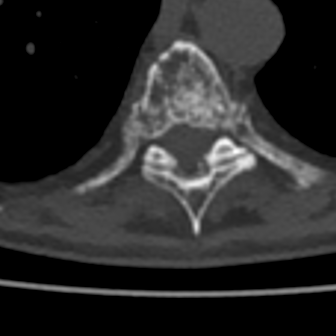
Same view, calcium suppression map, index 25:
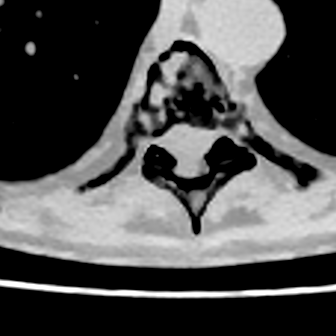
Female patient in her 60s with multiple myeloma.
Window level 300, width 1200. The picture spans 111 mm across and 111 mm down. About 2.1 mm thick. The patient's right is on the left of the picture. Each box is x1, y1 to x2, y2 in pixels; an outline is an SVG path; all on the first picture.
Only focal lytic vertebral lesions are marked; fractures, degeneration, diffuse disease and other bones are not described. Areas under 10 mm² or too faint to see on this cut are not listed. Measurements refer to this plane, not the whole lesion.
First image: axial CT slice, enlarged on the vertebra, virtual monoenergetic reconstruction at 80 keV; non-contrast, dual-layer spectral CT.
Region: thoracic spine.
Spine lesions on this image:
1.2 x 0.7 cm focal osteolytic lesion, seen as 2 separate areas, of which the first was measured, outline M176 53H186L188 59L176 69L173 83L170 85L162 74V64Z and x1=150 y1=83 x2=170 y2=105.
Summary: one focal osteolytic lesion.